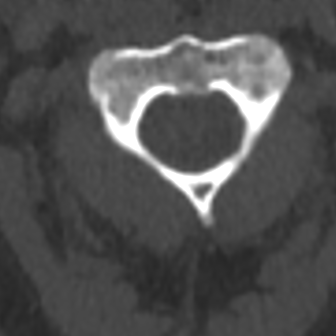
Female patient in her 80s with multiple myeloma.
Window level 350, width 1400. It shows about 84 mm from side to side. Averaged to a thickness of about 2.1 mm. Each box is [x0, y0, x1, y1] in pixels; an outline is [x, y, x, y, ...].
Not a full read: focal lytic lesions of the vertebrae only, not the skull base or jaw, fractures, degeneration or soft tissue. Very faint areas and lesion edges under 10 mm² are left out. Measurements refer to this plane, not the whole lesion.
Transverse CT image centered on the spine, conventional image; non-contrast, dual-layer spectral CT.
This is C2.
C2 lies at [90, 35, 289, 223].
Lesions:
No lytic lesion is recorded on this cut.